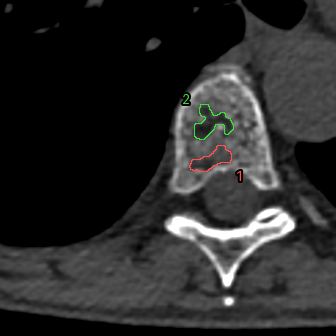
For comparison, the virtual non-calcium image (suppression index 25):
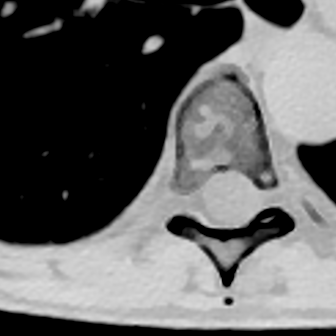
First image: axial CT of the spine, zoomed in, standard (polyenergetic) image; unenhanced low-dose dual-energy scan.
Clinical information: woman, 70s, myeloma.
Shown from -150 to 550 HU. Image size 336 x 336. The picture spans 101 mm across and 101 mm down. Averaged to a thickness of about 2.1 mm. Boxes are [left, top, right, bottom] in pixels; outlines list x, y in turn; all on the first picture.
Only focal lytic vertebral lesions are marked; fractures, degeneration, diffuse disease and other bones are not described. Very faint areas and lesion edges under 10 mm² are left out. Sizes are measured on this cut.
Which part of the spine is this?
Region: thoracic spine.
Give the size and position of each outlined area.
1. Osteolytic lesion, 1.3 x 0.6 cm, outline [218, 146, 223, 146, 229, 152, 229, 161, 217, 162, 206, 170, 191, 168, 193, 160, 209, 157].
2. Osteolytic lesion, 1.2 x 1.0 cm, outline [201, 105, 207, 105, 213, 116, 223, 113, 229, 119, 232, 128, 226, 133, 223, 123, 215, 123, 203, 138, 197, 137, 195, 125, 206, 119, 200, 112].